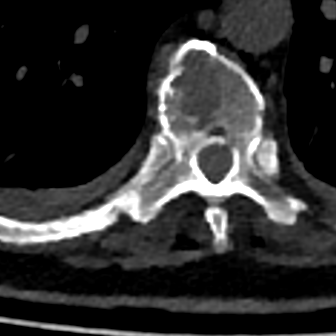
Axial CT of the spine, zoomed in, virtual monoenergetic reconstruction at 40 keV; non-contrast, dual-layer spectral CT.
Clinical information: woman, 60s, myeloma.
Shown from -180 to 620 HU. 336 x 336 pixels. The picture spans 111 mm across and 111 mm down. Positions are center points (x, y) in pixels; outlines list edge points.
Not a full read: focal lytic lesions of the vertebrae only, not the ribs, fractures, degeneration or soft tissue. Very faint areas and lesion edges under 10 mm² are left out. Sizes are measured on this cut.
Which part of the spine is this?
Region: thoracic spine.
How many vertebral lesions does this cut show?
Two focal osteolytic lesions.
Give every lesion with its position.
26 by 17 mm focal osteolytic lesion, outline (191, 50) (203, 50) (211, 61) (224, 67) (218, 79) (218, 107) (213, 110) (211, 121) (202, 129) (196, 128) (196, 118) (182, 111) (184, 93) (170, 84) (181, 74) (182, 62).
4 by 3 mm focal osteolytic lesion, at center (217, 131).